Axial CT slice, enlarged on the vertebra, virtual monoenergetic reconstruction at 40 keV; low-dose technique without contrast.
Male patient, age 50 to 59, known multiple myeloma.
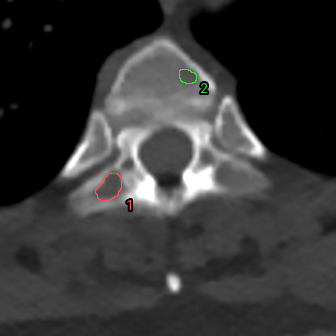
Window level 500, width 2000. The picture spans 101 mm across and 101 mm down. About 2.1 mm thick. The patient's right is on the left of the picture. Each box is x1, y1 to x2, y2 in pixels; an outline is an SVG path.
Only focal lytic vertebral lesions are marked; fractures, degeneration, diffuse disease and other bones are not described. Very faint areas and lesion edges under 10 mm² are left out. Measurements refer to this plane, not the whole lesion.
Region: thoracic spine.
Levels in the slice: T3 and T4.
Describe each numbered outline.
1. Focal lytic lesion, 0.9 x 0.6 cm, at x1=96 y1=174 x2=120 y2=199.
2. Focal lytic lesion, 0.5 x 0.4 cm, at x1=180 y1=70 x2=195 y2=82.